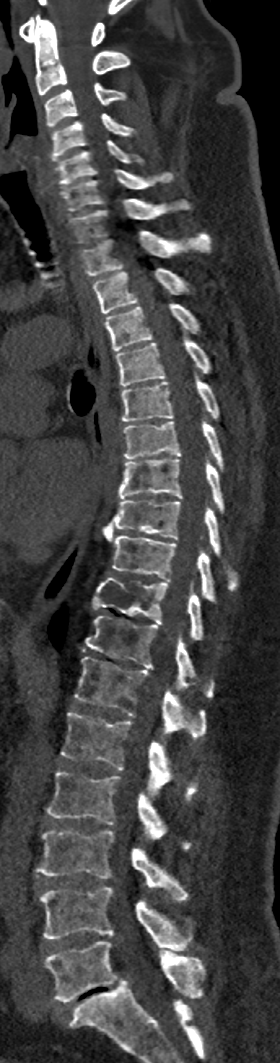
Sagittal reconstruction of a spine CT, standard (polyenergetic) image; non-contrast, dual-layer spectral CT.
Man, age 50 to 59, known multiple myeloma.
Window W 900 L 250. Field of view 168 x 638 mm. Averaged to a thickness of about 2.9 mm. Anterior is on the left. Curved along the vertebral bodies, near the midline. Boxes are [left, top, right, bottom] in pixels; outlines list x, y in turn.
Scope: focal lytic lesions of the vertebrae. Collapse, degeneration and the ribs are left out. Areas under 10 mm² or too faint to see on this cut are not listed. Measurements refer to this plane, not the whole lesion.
Vertebrae in view: C1 to L5.
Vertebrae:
C1: [20, 17, 103, 46]
C2: [34, 16, 129, 94]
C3: [44, 83, 126, 126]
C4: [52, 113, 134, 159]
C5: [57, 140, 142, 183]
C6: [60, 169, 172, 210]
C7: [70, 199, 189, 242]
T1: [81, 231, 211, 275]
T2: [93, 269, 186, 313]
T3: [104, 303, 199, 350]
T4: [116, 341, 210, 385]
T5: [122, 378, 219, 421]
T6: [124, 421, 223, 468]
T7: [119, 460, 223, 511]
T8: [106, 500, 235, 588]
T9: [104, 529, 215, 600]
T10: [93, 579, 202, 639]
T11: [85, 617, 212, 696]
T12: [75, 657, 206, 738]
L1: [62, 713, 194, 796]
L2: [47, 773, 188, 848]
L3: [36, 831, 188, 900]
L4: [41, 888, 191, 950]
L5: [45, 941, 202, 1002]
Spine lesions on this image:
0.8 x 0.5 cm osteolytic lesion, at [67, 164, 76, 173]. 0.4 x 0.3 cm osteolytic lesion, at [70, 193, 75, 198]. 0.5 x 0.4 cm osteolytic lesion, at [121, 333, 129, 339]. Osteolytic lesion, 0.5 x 0.4 cm, at [129, 410, 136, 416]. 1.7 x 0.8 cm osteolytic lesion, at [131, 466, 149, 489]; about 30 HU inside. 0.6 x 0.4 cm osteolytic lesion, at [134, 513, 140, 522]. Osteolytic lesion, 0.8 x 0.6 cm, at [124, 542, 136, 552]. 0.6 x 0.3 cm osteolytic lesion, at [129, 564, 137, 569]. 3.2 x 1.5 cm osteolytic lesion, outline [109, 582, 114, 582, 125, 592, 128, 591, 126, 584, 134, 584, 145, 589, 141, 598, 145, 600, 147, 597, 150, 597, 152, 600, 149, 606, 143, 609, 140, 601, 133, 601, 127, 607, 120, 607, 103, 601, 100, 594, 103, 587]; about 0 HU inside. 1.0 x 0.9 cm osteolytic lesion, at [122, 629, 137, 645]; about -30 HU inside. 0.8 x 0.5 cm osteolytic lesion, at [91, 668, 98, 680]. Osteolytic lesion, 0.6 x 0.5 cm, at [115, 674, 124, 681]. Osteolytic lesion, 1.2 x 0.6 cm, at [70, 728, 89, 739]; about 40 HU inside. 1.0 x 0.9 cm osteolytic lesion, at [60, 778, 76, 792]; about 20 HU inside. Osteolytic lesion, 0.6 x 0.5 cm, at [49, 899, 57, 907]. 0.6 x 0.5 cm osteolytic lesion, in 2 parts (size of the first), [52, 960, 61, 967] and [60, 975, 69, 982].
Summary: 16 osteolytic lesions. Largest: 3.2 x 1.5 cm.